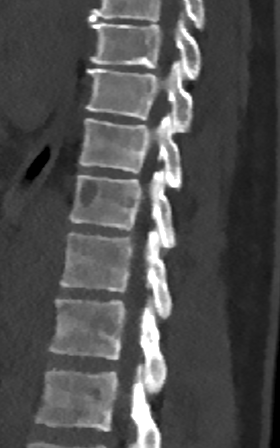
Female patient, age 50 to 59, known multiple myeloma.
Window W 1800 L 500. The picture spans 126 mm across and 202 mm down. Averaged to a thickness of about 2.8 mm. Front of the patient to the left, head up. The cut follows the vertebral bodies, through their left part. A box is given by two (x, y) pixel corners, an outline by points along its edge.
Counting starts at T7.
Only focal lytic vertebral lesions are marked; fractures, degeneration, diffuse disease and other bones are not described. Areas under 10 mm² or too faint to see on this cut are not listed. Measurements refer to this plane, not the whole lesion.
Spine CT, sagittal reformat, monoenergetic 40 keV image; non-contrast, dual-layer spectral CT.
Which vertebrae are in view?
Levels shown: T7 to L2.
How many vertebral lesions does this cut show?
One osteolytic lesion.
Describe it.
12 mm osteolytic lesion, outline (86, 181) (92, 181) (97, 187) (97, 191) (91, 202) (87, 206) (83, 206) (80, 200) (80, 193).